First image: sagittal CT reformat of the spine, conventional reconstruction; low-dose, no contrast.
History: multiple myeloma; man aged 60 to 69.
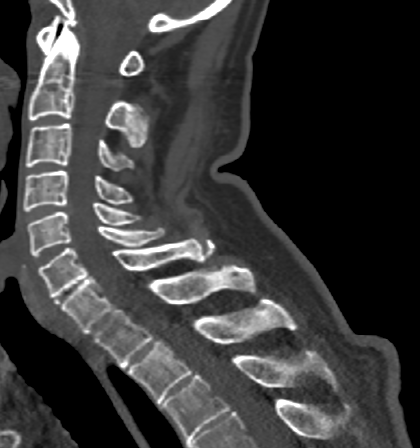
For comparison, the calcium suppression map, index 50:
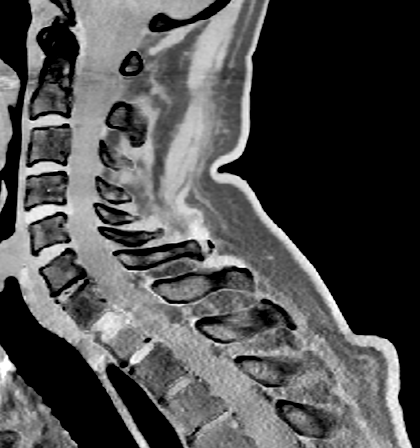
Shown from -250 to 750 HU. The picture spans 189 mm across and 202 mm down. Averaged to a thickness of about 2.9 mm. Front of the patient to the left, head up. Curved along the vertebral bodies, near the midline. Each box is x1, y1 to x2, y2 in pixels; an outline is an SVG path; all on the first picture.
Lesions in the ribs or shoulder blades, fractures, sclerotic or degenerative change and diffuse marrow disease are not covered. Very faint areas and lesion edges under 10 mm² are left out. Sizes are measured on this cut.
The image shows C1 to T4.
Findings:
[{"label": "osteolytic lesion", "size": "6 mm", "location": "x1=45 y1=84 x2=57 y2=91"},
{"label": "osteolytic lesion", "size": "13 mm", "location": "x1=58 y1=58 x2=68 y2=86"},
{"label": "osteolytic lesion", "size": "10 mm", "location": "x1=104 y1=321 x2=122 y2=337"},
{"label": "osteolytic lesion", "size": "10 mm", "location": "x1=194 y1=392 x2=216 y2=399"}]